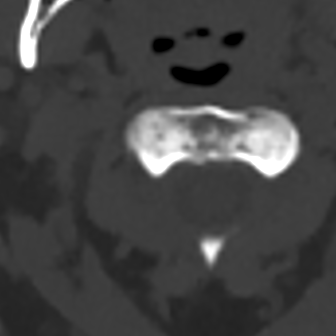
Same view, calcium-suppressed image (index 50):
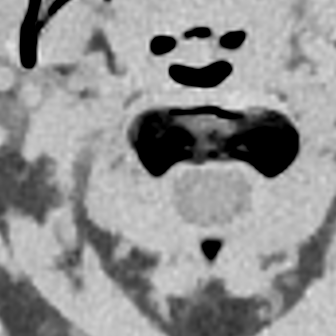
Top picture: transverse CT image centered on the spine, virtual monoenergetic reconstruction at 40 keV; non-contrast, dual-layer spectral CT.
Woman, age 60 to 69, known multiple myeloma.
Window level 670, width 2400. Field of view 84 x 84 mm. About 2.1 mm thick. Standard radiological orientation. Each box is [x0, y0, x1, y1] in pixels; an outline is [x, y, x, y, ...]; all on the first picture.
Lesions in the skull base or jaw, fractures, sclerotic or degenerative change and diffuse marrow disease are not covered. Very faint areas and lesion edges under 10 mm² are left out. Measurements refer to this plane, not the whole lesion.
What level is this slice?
This is C2.
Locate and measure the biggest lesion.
- 11 mm osteolytic lesion, at [191, 114, 235, 132].